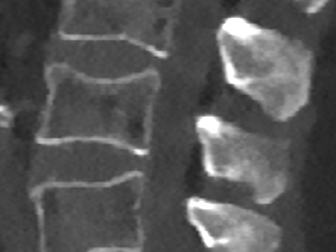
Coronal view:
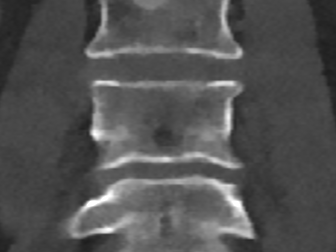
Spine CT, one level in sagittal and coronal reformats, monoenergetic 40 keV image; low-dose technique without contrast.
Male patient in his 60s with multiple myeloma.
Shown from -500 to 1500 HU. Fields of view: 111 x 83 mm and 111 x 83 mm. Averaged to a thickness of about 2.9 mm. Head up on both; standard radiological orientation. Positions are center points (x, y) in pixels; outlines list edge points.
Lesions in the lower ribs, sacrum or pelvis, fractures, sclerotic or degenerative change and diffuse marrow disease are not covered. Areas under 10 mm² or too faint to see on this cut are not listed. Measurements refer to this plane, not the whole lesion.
Lumbar spine.
The pictures are centered on L4. Neighbors in view: L3 and L5.
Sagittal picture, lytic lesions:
[{"label": "focal osteolytic lesion", "size": "1.2 x 0.6 cm", "location": "outline (96, 7) (114, 7) (115, 10) (109, 12) (106, 17) (123, 18) (127, 26) (120, 32) (116, 32) (106, 24) (103, 17) (98, 17) (94, 13)"},
{"label": "focal osteolytic lesion", "size": "0.9 x 0.5 cm", "location": "center (135, 129)"},
{"label": "focal osteolytic lesion", "size": "1.1 x 0.7 cm", "location": "center (124, 216)"}]
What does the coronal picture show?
[{"label": "focal osteolytic lesion", "size": "partly shown", "location": "outline (117, 0) (131, 5) (133, 10) (139, 12) (135, 16) (120, 18) (129, 30) (122, 31) (111, 24) (108, 3)"},
{"label": "focal osteolytic lesion", "size": "0.8 x 0.6 cm", "location": "center (185, 31)"},
{"label": "focal osteolytic lesion", "size": "1.0 x 0.8 cm", "location": "center (165, 137)"}]
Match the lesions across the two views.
The lesion at center (110, 19) (sagittal) is the one at center (185, 31) (coronal): 11 mm front to back, 8 mm side to side, 8 mm tall.
Sagittal center (135, 129) matches coronal center (165, 137); AP 5 mm, transverse 9 mm, craniocaudal 9 mm.